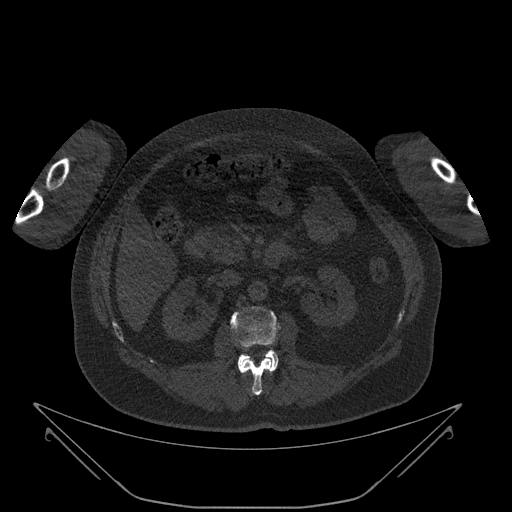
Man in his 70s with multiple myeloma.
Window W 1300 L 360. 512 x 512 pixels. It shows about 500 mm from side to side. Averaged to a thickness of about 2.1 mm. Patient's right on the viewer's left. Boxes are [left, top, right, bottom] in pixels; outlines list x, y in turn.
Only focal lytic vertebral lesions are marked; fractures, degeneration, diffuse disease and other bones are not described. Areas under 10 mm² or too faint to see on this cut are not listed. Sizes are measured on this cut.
Axial CT slice of the trunk, conventional image; low-dose, no contrast.
Region: lumbar spine.
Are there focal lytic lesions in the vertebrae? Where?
No lytic lesion was outlined on this cut.